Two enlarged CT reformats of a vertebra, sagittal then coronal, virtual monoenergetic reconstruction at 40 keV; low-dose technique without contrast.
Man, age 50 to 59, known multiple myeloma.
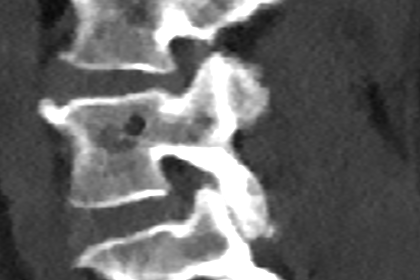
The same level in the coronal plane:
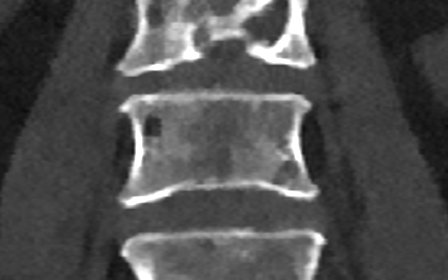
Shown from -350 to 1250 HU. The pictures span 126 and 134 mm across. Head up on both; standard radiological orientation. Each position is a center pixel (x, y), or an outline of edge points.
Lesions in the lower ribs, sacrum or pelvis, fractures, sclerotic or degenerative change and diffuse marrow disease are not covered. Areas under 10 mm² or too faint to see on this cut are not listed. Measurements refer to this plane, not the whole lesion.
Region: lumbar spine.
Centered on L4. Neighbors in view: L3 and L5.
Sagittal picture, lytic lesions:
[{"label": "osteolytic lesion", "size": "partly shown", "location": "center (140, 13)"},
{"label": "osteolytic lesion", "size": "7 by 6 mm", "location": "in 2 parts (size of the first), center (134, 124) and center (122, 146)"}]
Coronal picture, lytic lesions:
[{"label": "osteolytic lesion", "size": "partly shown", "location": "center (156, 13)"},
{"label": "osteolytic lesion", "size": "partly shown", "location": "in 2 parts, outline (275, 0) (287, 0) (287, 21) (273, 43) (264, 38) (249, 40) (245, 48) (238, 53) (204, 51) (194, 44) (194, 34) (201, 26) (206, 30) (211, 42) (231, 38) (244, 40) (247, 33) (243, 24) (253, 17) (263, 15) and center (213, 8)"},
{"label": "osteolytic lesion", "size": "7 by 5 mm", "location": "center (151, 125)"},
{"label": "osteolytic lesion", "size": "16 by 9 mm", "location": "outline (223, 123) (231, 123) (235, 127) (235, 133) (218, 145) (228, 149) (232, 162) (226, 174) (220, 176) (212, 163) (201, 165) (201, 161) (207, 154) (216, 151) (215, 148) (209, 147) (210, 139) (214, 129)"},
{"label": "osteolytic lesion", "size": "6 by 4 mm", "location": "center (289, 169)"}]